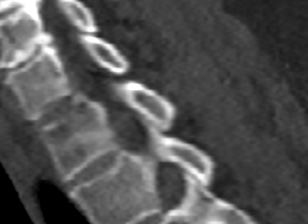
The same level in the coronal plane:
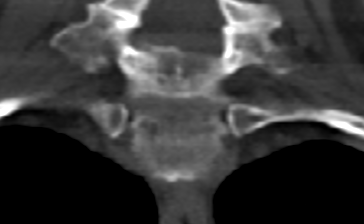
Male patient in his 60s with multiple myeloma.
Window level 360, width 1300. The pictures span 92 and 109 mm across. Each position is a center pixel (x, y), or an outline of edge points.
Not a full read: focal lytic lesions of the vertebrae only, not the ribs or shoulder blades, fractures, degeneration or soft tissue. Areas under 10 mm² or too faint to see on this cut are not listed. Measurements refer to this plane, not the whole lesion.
Spine CT, one level in sagittal and coronal reformats, standard (polyenergetic) image; unenhanced low-dose dual-energy scan.
Region: cervical and thoracic spine.
The pictures are centered on T1. Also in view: C6, C7, T2 and T3.
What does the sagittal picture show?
5 by 3 mm focal lytic lesion, at center (58, 131).
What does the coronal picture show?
5 by 3 mm focal lytic lesion, at center (150, 127).
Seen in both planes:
The lesion at center (58, 131) (sagittal) is the one at center (150, 127) (coronal): 5 mm front to back, 3 mm side to side, 4 mm tall.